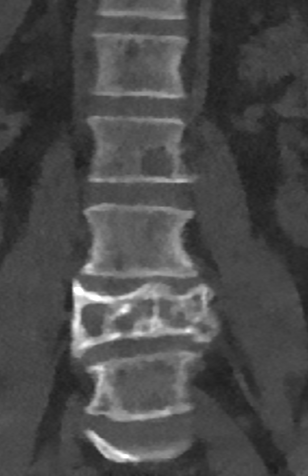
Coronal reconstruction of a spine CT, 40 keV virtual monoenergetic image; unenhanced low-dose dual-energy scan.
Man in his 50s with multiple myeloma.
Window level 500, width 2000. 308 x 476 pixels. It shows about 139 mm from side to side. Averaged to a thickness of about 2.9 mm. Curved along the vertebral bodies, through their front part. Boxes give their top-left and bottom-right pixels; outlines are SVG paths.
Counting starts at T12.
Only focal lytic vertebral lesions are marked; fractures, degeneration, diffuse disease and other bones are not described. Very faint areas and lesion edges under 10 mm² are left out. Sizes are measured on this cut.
The image shows T12 to L5.
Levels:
T12: x1=99 y1=0 x2=184 y2=18
L1: x1=93 y1=33 x2=186 y2=96
L2: x1=88 y1=116 x2=188 y2=181
L3: x1=81 y1=204 x2=197 y2=276
L4: x1=72 y1=281 x2=217 y2=353
L5: x1=86 y1=352 x2=196 y2=420
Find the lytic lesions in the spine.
- Lytic lesion, 10 x 6 mm, at x1=125 y1=40 x2=137 y2=61.
- Lytic lesion, 16 x 13 mm, at x1=142 y1=147 x2=172 y2=175.
- Lytic lesion, 16 x 11 mm, seen as 2 separate areas, of which the first was measured, x1=81 y1=304 x2=105 y2=336 and x1=116 y1=315 x2=134 y2=331.
- Lytic lesion, 5 x 4 mm, at x1=161 y1=301 x2=169 y2=311.
- Lytic lesion, 5 x 2 mm, at x1=116 y1=370 x2=126 y2=375.